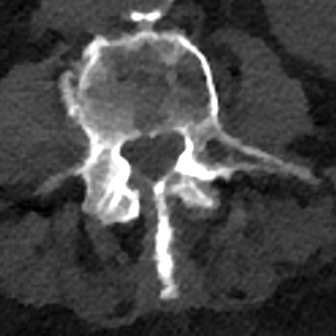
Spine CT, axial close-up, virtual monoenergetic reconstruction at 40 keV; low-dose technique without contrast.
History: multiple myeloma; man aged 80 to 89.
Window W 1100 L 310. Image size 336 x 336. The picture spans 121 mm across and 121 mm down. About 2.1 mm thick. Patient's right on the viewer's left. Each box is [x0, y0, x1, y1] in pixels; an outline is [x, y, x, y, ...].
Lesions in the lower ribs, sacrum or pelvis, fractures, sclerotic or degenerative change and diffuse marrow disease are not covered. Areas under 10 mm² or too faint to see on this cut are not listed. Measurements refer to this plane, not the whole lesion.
Lumbar spine.
Vertebra: [47, 30, 308, 253].
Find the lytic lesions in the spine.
Osteolytic lesion, 20 x 10 mm, at [177, 54, 208, 106].
In all, one osteolytic lesion on this image.